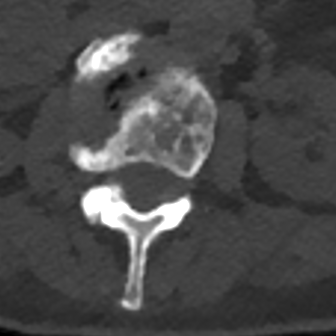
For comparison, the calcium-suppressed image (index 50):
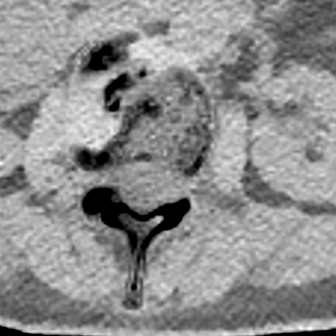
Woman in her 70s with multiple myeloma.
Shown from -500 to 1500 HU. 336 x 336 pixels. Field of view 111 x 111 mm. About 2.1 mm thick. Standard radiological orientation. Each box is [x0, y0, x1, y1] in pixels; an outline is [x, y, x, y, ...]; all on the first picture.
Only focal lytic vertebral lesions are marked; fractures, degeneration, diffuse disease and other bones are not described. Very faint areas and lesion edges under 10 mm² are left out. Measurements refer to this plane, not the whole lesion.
First image: axial CT of the spine, zoomed in, 40 keV virtual monoenergetic image; non-contrast, dual-layer spectral CT.
The slice lies in the lumbar spine.
The vertebra's cross-section is at [72, 73, 216, 309].
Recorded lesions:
19 x 8 mm focal osteolytic lesion, in 2 parts (size of the first), outline [192, 100, 195, 101, 192, 108, 192, 121, 181, 124, 180, 131, 172, 142, 171, 151, 162, 149, 155, 142, 155, 134, 168, 129, 173, 121, 180, 120, 182, 112] and [181, 135, 192, 152].
Summary: one focal osteolytic lesion.